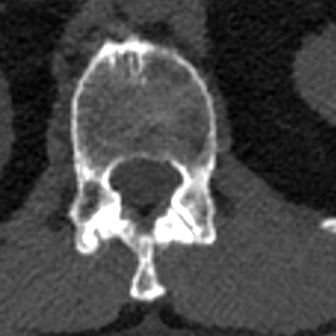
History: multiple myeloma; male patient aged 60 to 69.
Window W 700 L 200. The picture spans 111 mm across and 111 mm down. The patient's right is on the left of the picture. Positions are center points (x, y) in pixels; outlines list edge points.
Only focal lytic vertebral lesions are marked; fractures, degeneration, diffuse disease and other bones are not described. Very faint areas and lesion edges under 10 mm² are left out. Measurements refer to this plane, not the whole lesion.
Axial CT of the spine, zoomed in, monoenergetic 80 keV image; unenhanced low-dose dual-energy scan.
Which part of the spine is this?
Thoracic and lumbar spine.
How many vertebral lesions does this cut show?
Two focal osteolytic lesions.
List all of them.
- 9 x 4 mm focal osteolytic lesion, at center (90, 200).
- 6 x 4 mm focal osteolytic lesion, at center (180, 76).